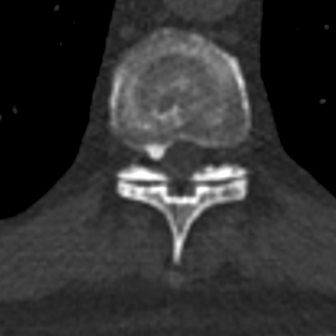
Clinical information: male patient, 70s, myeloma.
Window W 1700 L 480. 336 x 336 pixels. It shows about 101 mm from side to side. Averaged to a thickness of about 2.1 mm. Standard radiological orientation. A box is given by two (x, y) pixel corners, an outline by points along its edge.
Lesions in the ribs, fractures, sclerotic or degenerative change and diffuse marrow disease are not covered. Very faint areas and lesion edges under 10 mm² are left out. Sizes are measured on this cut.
Spine CT, axial close-up, conventional image; unenhanced low-dose dual-energy scan.
The slice lies in the thoracic spine.
Levels in the slice: T10 and T11.
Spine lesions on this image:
No focal lytic lesion is marked on this image.